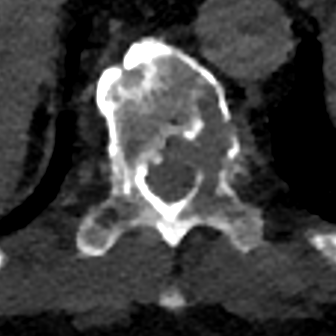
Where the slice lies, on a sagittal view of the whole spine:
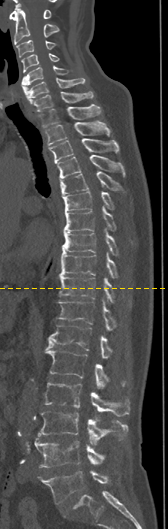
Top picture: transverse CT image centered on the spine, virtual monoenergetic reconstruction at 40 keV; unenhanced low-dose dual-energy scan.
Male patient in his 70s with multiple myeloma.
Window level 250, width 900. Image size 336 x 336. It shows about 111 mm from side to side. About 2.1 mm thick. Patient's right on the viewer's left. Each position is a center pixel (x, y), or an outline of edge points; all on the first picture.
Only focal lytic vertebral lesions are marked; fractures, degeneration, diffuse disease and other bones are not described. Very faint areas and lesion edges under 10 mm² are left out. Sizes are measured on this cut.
The slice passes through T10.
Lesions:
6 x 4 mm focal osteolytic lesion, at center (132, 74). 40 x 23 mm focal osteolytic lesion, outline (206, 87) (214, 90) (221, 120) (230, 128) (230, 146) (221, 159) (215, 183) (215, 194) (227, 199) (220, 204) (199, 207) (195, 196) (204, 183) (204, 171) (193, 163) (167, 163) (160, 150) (169, 135) (193, 140) (200, 134) (204, 121) (198, 101).
Total: two focal osteolytic lesions. The largest measures 40 x 23 mm.